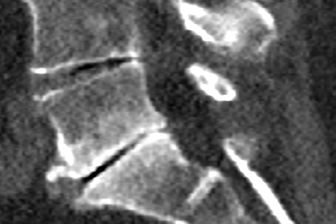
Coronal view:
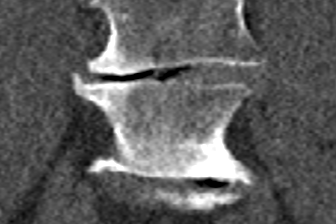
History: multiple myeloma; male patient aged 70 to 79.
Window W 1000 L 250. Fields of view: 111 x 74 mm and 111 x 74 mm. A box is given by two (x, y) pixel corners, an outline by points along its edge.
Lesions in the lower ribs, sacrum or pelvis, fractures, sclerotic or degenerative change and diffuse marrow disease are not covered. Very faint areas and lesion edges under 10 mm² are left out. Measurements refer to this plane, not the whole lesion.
Two enlarged CT reformats of a vertebra, sagittal then coronal, conventional image; non-contrast, dual-layer spectral CT.
Lumbar spine.
The pictures are centered on L5. Also in view: L4.
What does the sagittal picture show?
No lytic lesion is recorded on this cut.
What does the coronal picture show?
No lytic lesion is recorded on this cut.